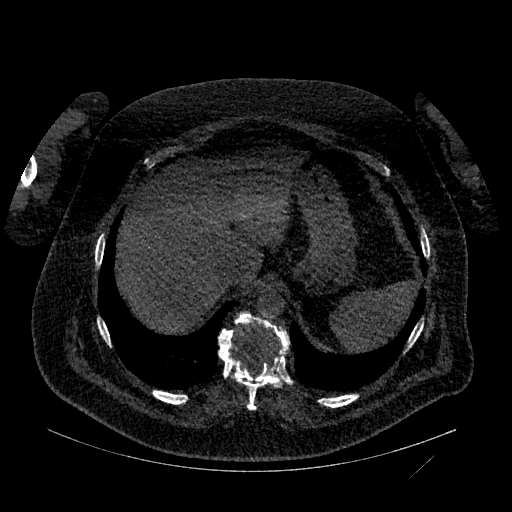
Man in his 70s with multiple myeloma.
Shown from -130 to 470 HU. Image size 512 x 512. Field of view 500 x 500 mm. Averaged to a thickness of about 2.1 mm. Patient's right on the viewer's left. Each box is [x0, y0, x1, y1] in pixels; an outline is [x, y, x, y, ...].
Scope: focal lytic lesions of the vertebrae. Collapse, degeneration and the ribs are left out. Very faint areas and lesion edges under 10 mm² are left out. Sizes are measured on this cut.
Transverse CT image of the body, conventional image; low-dose, no contrast.
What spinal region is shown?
The slice lies in the thoracic spine.
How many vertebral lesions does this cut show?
One osteolytic lesion.
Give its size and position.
- 5.3 x 3.4 cm osteolytic lesion, outline [239, 323, 244, 325, 246, 332, 252, 333, 253, 330, 259, 339, 263, 337, 266, 342, 268, 341, 269, 346, 273, 346, 272, 350, 276, 354, 272, 358, 271, 364, 265, 362, 260, 355, 258, 359, 254, 359, 247, 354, 246, 359, 243, 361, 232, 357, 229, 350, 234, 348, 237, 351, 238, 347, 231, 339, 234, 327].